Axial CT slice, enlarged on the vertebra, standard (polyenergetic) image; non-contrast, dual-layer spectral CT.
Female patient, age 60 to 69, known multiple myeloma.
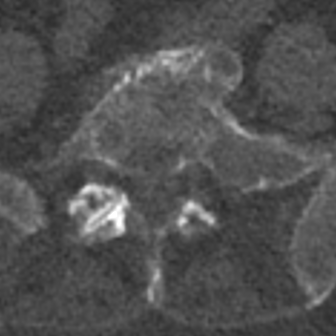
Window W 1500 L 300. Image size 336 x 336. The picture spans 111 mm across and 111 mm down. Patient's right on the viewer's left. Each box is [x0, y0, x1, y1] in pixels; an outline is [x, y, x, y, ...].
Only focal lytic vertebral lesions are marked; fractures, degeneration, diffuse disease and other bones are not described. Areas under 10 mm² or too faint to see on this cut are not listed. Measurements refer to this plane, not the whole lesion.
Lumbar spine.
Recorded lesions:
| Label | Size on this cut | Position |
|---|---|---|
| focal osteolytic lesion | 18 x 8 mm | [128, 143, 181, 170] |